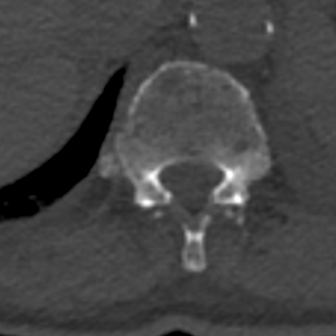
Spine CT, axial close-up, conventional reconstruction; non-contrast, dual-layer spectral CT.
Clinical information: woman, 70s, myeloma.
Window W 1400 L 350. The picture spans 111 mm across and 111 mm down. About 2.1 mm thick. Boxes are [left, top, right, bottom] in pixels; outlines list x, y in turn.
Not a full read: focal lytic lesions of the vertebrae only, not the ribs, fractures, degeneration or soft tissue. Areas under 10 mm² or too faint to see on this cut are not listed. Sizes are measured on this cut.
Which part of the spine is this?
Region: thoracic spine.
The vertebra's cross-section is at [116, 61, 269, 208].
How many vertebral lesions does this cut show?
One focal lytic lesion.
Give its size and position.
- 10 mm focal lytic lesion, outline [176, 68, 180, 68, 181, 71, 178, 85, 169, 92, 162, 93, 161, 75]; mean about 30 HU.